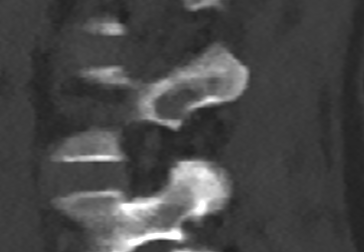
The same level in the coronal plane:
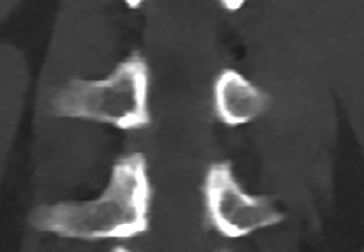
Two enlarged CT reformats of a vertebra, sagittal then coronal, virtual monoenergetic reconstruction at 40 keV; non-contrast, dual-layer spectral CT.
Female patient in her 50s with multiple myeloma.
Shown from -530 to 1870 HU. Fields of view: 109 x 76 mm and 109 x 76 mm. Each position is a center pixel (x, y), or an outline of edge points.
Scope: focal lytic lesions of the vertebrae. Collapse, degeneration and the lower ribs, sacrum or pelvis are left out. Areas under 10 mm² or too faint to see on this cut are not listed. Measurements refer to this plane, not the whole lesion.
The pictures show the lumbar spine.
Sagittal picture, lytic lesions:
- Lytic lesion, 13 mm, outline (185, 89) (193, 90) (196, 97) (187, 101) (179, 114) (162, 114) (158, 111) (158, 101) (161, 98) (176, 95).
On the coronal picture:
Lytic lesion, 9 mm, outline (108, 91) (127, 94) (132, 101) (131, 105) (115, 113) (105, 110) (103, 102).
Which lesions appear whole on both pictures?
The lesion at center (177, 101) (sagittal) is the one at center (117, 102) (coronal): 12 mm front to back, 9 mm side to side, 8 mm tall.